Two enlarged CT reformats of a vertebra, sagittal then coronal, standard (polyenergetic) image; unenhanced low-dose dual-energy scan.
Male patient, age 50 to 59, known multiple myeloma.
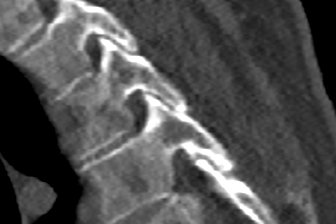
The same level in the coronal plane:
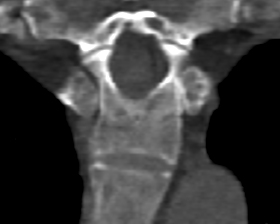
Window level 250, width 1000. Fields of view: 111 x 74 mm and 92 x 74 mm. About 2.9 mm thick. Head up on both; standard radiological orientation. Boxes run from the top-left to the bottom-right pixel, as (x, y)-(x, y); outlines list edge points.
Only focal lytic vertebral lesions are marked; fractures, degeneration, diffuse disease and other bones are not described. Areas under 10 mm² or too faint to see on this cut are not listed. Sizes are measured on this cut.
Region: thoracic spine.
The pictures are centered on T4. Also in view: T2, T3, T5 and T6.
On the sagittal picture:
Osteolytic lesion, 4 by 3 mm, at (63, 71)-(75, 82).
Osteolytic lesion, 10 by 6 mm, at (102, 111)-(128, 129).
Osteolytic lesion, 8 by 6 mm, at (125, 171)-(147, 193).
Osteolytic lesion, 10 by 7 mm, at (164, 122)-(192, 142).
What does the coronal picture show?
Osteolytic lesion, 10 by 4 mm, at (101, 122)-(131, 133).
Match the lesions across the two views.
Sagittal (102, 111)-(128, 129) matches coronal (101, 122)-(131, 133); AP 9 mm, transverse 10 mm, craniocaudal 6 mm.